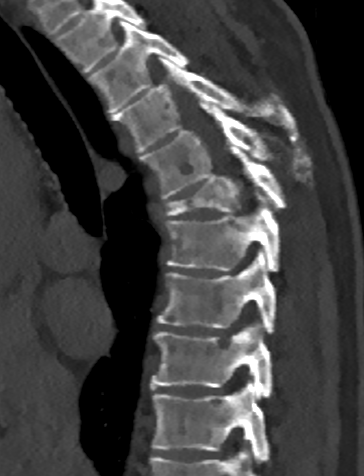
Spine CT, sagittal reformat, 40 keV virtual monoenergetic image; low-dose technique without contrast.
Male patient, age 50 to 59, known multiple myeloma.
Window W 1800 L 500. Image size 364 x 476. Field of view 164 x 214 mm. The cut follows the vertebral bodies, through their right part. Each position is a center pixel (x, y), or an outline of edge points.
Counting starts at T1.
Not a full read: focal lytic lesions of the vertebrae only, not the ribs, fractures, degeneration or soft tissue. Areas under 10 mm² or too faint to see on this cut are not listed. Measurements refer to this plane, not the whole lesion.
The image shows T1 to T11.
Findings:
6 by 4 mm focal lytic lesion, at center (110, 76). 8 by 5 mm focal lytic lesion, at center (129, 81). 8 by 6 mm focal lytic lesion, at center (185, 166). Focal lytic lesion, 7 by 3 mm, at center (179, 239). Focal lytic lesion, 12 by 9 mm, at center (212, 298). Focal lytic lesion, 7 by 6 mm, at center (223, 342). Focal lytic lesion, 5 by 2 mm, at center (216, 401).
Total: seven focal lytic lesions. Largest: 12 by 9 mm.